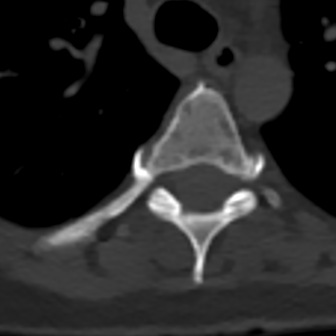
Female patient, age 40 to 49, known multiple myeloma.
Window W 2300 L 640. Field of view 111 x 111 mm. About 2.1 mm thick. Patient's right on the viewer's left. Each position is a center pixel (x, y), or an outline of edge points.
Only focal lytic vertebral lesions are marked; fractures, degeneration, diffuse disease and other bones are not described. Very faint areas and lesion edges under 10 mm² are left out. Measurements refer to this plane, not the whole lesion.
Axial CT slice, enlarged on the vertebra, virtual monoenergetic reconstruction at 40 keV; low-dose, no contrast.
The slice lies in the thoracic spine.
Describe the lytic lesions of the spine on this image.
| Finding | Size | Location |
|---|---|---|
| focal lytic lesion | 6 x 3 mm | center (226, 128) |